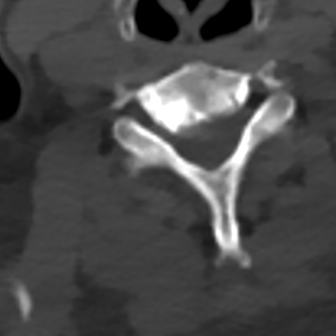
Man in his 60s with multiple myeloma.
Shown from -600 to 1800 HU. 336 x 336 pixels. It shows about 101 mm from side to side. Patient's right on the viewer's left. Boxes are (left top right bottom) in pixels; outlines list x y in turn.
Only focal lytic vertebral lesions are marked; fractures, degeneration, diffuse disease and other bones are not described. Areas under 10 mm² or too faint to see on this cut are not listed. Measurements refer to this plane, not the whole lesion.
Axial CT of the spine, zoomed in, monoenergetic 40 keV image; non-contrast, dual-layer spectral CT.
Cervical spine.
The slice cuts parts of C5 and C6.
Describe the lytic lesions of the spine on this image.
No focal lytic lesion is marked on this image.